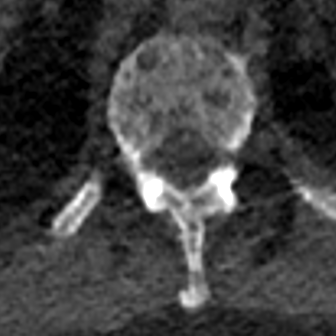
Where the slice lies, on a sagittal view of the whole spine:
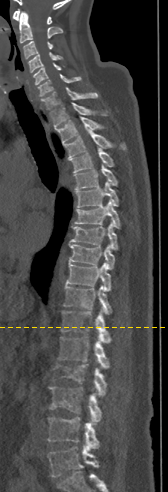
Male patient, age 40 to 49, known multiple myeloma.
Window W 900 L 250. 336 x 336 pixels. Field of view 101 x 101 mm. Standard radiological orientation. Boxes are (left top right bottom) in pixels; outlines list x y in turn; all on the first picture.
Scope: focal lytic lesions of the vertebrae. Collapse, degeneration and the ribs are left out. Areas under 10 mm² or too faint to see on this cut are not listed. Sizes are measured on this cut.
Top picture: spine CT, axial close-up, standard (polyenergetic) image; unenhanced low-dose dual-energy scan.
The slice passes through T12.
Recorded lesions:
Focal lytic lesion, 7 x 6 mm, outline (142 53 153 53 158 58 155 67 146 72 140 71 136 64 137 57). 8 x 5 mm focal lytic lesion, outline (216 89 230 97 225 107 215 107 205 99 206 93 210 94).
Total: two focal lytic lesions.